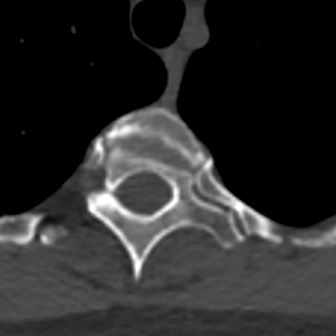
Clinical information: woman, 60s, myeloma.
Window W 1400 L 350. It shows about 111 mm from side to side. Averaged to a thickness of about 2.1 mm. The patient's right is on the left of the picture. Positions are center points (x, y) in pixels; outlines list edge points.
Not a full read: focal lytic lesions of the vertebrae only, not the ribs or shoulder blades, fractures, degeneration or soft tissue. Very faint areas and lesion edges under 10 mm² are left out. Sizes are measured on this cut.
Spine CT, axial close-up, conventional reconstruction; unenhanced low-dose dual-energy scan.
The slice lies in the thoracic spine.
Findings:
No lytic lesion is recorded on this cut.